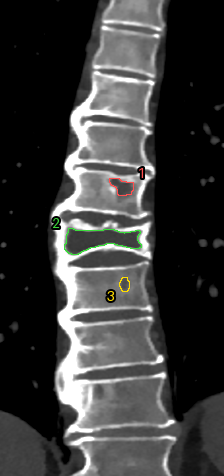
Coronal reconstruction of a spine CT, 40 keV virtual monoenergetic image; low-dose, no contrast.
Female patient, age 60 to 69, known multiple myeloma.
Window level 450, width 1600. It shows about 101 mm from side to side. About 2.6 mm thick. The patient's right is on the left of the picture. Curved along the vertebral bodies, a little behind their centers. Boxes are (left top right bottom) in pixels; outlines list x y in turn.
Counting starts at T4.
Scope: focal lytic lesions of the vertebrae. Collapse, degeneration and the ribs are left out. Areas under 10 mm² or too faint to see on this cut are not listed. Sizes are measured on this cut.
Vertebrae in view: T4 to L1.
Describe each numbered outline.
1. 11 x 7 mm focal lytic lesion, at (110 179 132 194).
2. 34 x 11 mm focal lytic lesion, at (65 229 140 253).
3. 6 x 4 mm focal lytic lesion, at (120 278 128 290).